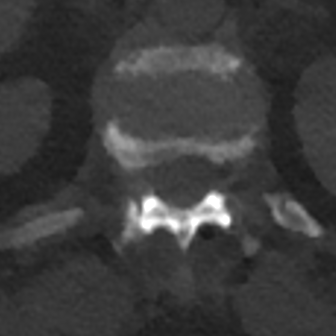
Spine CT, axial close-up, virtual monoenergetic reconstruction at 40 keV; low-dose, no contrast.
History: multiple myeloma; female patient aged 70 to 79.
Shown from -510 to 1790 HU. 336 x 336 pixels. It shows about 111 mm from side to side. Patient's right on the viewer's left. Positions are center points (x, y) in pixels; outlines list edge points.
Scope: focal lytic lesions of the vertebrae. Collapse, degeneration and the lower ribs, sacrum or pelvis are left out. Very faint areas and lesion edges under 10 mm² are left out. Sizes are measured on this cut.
The slice lies in the thoracic and lumbar spine.
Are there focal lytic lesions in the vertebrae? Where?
No focal lytic lesion is marked on this image.